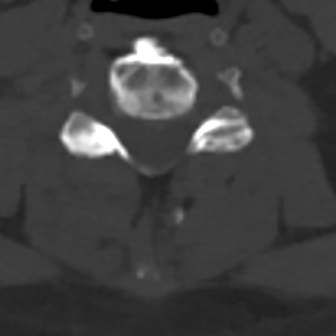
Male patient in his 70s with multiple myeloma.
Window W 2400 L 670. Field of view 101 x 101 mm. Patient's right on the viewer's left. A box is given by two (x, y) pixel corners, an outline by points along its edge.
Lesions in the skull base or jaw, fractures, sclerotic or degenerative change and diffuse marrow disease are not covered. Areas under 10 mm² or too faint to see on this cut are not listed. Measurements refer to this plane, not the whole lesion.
Axial CT of the spine, zoomed in, virtual monoenergetic reconstruction at 40 keV; low-dose, no contrast.
Cervical spine.
The slice cuts parts of C5 and C6.
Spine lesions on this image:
- 8 x 4 mm lytic lesion, in 2 parts (size of the first), (128, 67)-(146, 88) and (160, 67)-(179, 86).